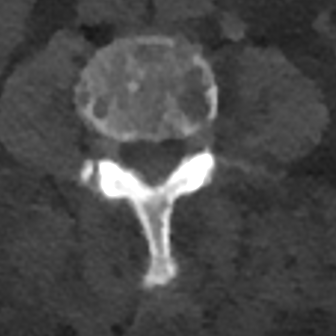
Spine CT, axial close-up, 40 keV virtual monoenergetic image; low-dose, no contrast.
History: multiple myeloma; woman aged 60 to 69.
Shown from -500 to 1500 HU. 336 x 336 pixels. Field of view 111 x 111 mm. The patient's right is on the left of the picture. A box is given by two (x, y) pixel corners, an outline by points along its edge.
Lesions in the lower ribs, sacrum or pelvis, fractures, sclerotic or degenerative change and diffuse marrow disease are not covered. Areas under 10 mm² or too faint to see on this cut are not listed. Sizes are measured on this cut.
The slice lies in the lumbar spine.
Level: L3.
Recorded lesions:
[{"label": "focal osteolytic lesion", "size": "0.8 x 0.5 cm", "location": "in 2 parts (size of the first), (93, 96)-(109, 117) and (78, 92)-(89, 102)"},
{"label": "focal osteolytic lesion", "size": "1.8 x 1.1 cm", "location": "in 2 parts (size of the first), (176, 68)-(209, 120) and (134, 44)-(165, 61)"}]